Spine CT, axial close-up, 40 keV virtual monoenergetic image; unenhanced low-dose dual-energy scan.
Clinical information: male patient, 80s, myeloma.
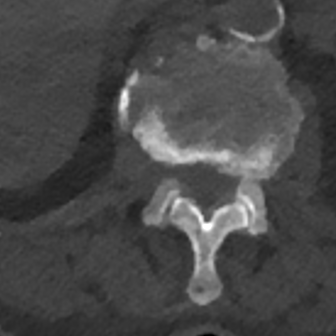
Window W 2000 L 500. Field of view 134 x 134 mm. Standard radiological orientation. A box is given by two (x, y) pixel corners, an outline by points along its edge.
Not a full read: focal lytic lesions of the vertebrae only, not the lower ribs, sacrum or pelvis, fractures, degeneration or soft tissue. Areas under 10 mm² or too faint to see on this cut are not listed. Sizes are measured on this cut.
The slice lies in the lumbar spine.
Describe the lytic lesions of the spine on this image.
No focal lytic lesion is marked on this image.